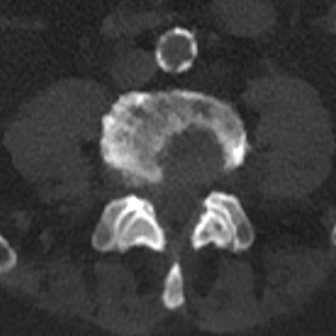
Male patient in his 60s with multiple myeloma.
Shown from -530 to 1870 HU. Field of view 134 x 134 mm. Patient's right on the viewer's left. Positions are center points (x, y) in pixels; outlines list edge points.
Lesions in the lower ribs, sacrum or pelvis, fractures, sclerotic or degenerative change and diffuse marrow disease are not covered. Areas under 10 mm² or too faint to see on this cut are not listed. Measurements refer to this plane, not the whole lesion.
Axial CT slice, enlarged on the vertebra, 40 keV virtual monoenergetic image; unenhanced low-dose dual-energy scan.
Region: lumbar spine.
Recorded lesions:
Osteolytic lesion, 0.6 x 0.4 cm, at center (138, 112). 0.7 x 0.5 cm osteolytic lesion, at center (200, 108).
Summary: two osteolytic lesions.